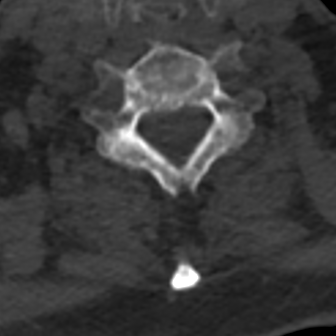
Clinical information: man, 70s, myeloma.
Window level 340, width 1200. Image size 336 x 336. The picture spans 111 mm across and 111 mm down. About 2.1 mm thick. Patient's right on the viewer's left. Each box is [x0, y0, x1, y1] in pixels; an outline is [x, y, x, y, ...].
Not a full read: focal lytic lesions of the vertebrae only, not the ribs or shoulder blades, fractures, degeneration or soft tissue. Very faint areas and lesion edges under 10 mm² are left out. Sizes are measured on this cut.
Axial CT slice, enlarged on the vertebra, conventional reconstruction; low-dose, no contrast.
Cervical and thoracic spine.
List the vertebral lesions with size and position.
No lytic lesion is recorded on this cut.